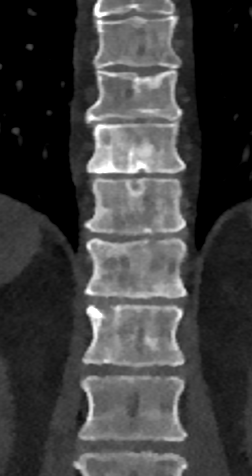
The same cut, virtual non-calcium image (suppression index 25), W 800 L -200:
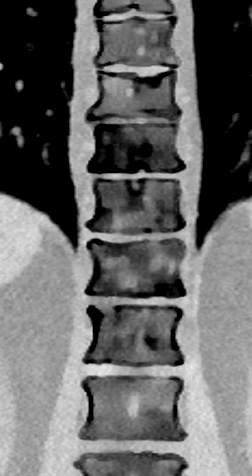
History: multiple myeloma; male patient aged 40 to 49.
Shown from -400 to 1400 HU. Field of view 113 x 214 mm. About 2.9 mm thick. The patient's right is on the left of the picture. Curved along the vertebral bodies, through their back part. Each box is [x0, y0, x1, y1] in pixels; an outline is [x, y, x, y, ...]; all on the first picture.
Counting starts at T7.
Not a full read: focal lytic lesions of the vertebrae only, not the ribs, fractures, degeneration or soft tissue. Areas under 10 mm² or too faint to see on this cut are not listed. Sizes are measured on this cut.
Top picture: coronal CT reformat of the spine, 40 keV virtual monoenergetic image; low-dose, no contrast.
The image shows T7 to L3.
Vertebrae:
T7: [93, 0, 174, 16]; T8: [93, 17, 180, 67]; T9: [86, 72, 181, 120]; T10: [87, 124, 184, 172]; T11: [87, 178, 185, 233]; T12: [85, 239, 185, 297]; L1: [82, 305, 183, 365]; L2: [79, 376, 185, 441]; L3: [75, 453, 185, 475]
Findings:
Focal lytic lesion, 1.3 x 0.8 cm, seen as 2 separate areas, of which the first was measured, [102, 257, 129, 277] and [118, 271, 127, 282].
Total: one focal lytic lesion.